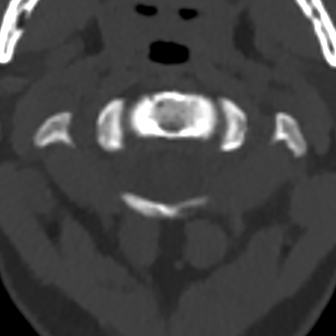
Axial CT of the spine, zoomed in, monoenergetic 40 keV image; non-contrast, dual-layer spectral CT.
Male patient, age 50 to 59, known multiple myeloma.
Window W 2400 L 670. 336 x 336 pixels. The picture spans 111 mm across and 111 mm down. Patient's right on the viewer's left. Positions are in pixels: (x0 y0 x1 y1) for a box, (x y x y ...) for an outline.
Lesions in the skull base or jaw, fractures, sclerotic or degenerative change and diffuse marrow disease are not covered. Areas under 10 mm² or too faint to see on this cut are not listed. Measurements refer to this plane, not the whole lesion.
The slice cuts parts of C1 and C2.
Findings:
No focal lytic lesion is marked on this image.